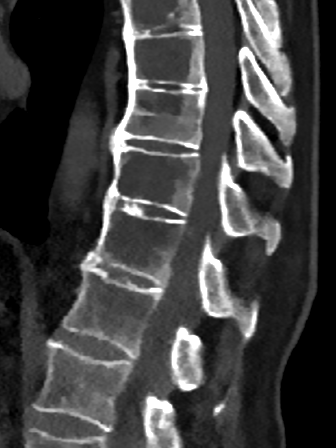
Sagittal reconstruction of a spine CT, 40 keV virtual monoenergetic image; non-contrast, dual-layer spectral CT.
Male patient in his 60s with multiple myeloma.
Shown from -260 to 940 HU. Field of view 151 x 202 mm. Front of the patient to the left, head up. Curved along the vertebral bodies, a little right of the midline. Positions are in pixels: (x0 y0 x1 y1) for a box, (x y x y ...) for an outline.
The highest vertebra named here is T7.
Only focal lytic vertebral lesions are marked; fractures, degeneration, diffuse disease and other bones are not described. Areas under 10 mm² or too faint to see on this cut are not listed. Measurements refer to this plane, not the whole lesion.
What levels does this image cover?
Vertebrae in view: T7 to L3.
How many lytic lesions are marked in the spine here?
Six focal lytic lesions.
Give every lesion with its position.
Partly shown focal lytic lesion, at (133 0 180 28).
2.8 x 2.0 cm focal lytic lesion, outline (170 37 191 41 187 76 183 80 146 78 135 62 135 42).
1.4 x 1.0 cm focal lytic lesion, in 2 parts (size of the first), (155 93 182 114) and (140 100 152 110).
3.3 x 2.2 cm focal lytic lesion, outline (129 152 180 158 186 169 173 181 175 192 171 195 170 203 128 197 118 191 120 168 131 157).
3.4 x 2.3 cm focal lytic lesion, outline (114 212 123 212 142 220 175 224 177 227 167 229 164 233 166 241 155 241 143 246 147 250 147 265 127 264 114 258 105 249 105 240 111 231 111 214).
3.7 x 2.6 cm focal lytic lesion, outline (90 273 99 276 106 284 123 288 125 292 151 296 152 307 147 320 138 328 133 340 128 341 126 334 117 333 109 338 96 323 82 329 75 326 77 309 87 304 85 290 90 285).